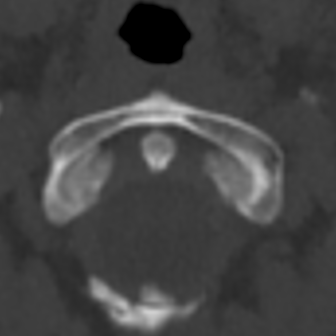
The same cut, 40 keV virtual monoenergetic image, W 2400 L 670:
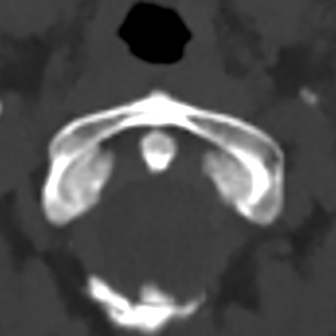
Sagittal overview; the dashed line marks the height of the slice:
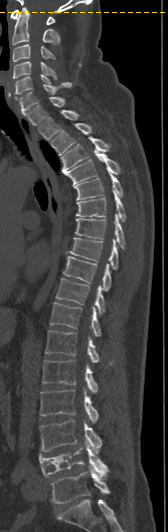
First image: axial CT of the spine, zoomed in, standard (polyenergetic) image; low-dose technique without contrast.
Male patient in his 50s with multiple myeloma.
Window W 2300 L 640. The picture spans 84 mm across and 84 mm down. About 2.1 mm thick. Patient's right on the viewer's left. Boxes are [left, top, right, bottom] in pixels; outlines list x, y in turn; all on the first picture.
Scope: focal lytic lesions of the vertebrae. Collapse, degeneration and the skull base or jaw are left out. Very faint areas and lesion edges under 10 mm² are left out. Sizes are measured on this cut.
The slice cuts parts of C1 and C2.
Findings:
No lytic lesion was outlined on this cut.